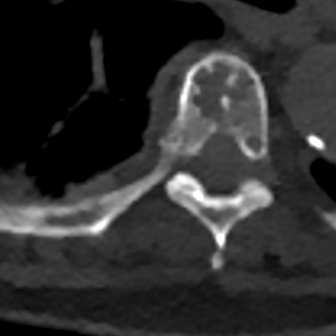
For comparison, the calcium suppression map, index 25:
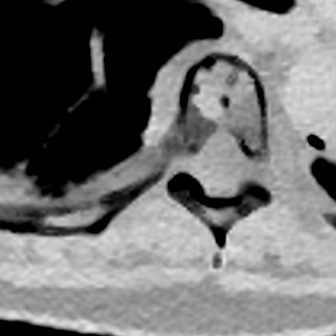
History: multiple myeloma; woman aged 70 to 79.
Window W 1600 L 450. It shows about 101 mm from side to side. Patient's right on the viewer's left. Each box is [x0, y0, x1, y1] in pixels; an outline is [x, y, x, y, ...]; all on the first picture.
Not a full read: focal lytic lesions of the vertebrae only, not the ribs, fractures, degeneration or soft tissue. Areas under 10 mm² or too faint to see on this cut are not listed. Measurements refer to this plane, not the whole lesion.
First image: axial CT of the spine, zoomed in, virtual monoenergetic reconstruction at 40 keV; low-dose technique without contrast.
The slice lies in the thoracic spine.
This is T5.
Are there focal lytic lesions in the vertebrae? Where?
- 1.9 x 1.5 cm focal lytic lesion, outline [219, 65, 228, 71, 225, 79, 227, 88, 236, 88, 239, 79, 244, 75, 252, 84, 247, 90, 245, 100, 234, 100, 223, 94, 218, 100, 221, 118, 217, 119, 205, 116, 203, 109, 191, 99, 202, 90, 195, 78, 201, 72, 212, 74].
- 0.5 x 0.3 cm focal lytic lesion, at [248, 136, 260, 148].